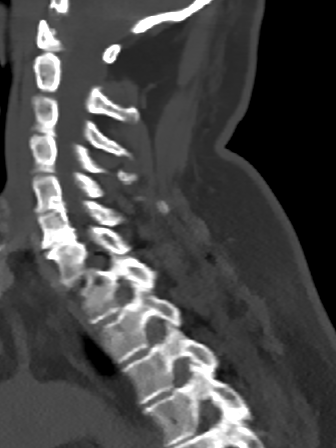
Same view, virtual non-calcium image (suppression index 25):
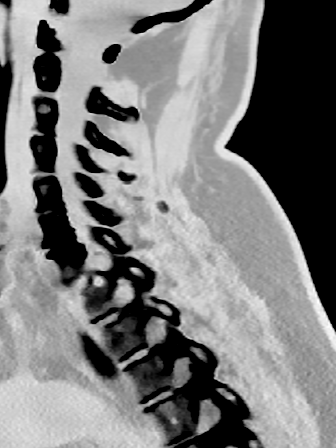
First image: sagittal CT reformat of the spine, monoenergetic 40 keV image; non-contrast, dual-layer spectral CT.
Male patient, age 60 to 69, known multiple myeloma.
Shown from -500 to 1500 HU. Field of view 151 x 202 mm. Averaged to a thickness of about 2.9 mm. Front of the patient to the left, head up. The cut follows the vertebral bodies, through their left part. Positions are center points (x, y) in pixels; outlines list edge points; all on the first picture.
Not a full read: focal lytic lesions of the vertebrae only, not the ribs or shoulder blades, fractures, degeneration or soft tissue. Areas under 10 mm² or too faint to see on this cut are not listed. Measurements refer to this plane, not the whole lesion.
The image shows C1 to T5.
Spine lesions on this image:
No focal lytic lesion is marked on this image.